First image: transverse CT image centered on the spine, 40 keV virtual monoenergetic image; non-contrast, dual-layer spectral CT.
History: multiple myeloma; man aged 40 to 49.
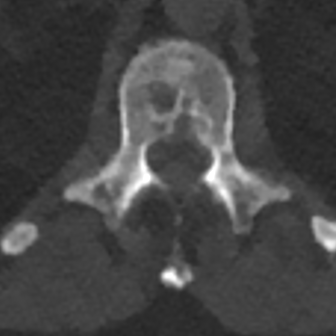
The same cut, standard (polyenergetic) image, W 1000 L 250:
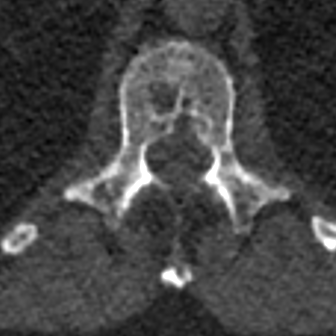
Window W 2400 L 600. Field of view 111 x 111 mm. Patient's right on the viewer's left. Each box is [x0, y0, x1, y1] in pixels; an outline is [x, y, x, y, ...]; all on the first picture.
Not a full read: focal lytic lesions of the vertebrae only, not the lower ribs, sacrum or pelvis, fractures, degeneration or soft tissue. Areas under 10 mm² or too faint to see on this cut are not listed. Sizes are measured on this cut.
Region: thoracic and lumbar spine.
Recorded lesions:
11 by 9 mm lytic lesion, at [148, 83, 175, 112]. Lytic lesion, 7 by 5 mm, at [174, 116, 189, 136].
In all, two lytic lesions on this image. Largest: 11 by 9 mm.